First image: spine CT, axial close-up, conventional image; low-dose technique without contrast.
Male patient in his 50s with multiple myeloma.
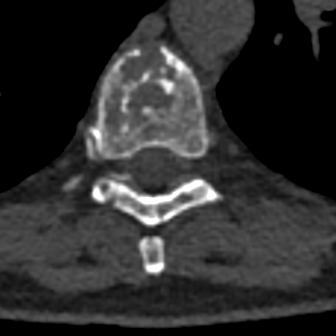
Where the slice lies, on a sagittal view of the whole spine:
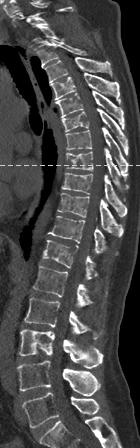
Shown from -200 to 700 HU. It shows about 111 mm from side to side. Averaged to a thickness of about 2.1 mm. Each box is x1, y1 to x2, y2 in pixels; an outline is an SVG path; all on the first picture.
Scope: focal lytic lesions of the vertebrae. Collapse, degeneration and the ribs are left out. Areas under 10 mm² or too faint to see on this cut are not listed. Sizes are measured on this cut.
Levels in the slice: T7 and T8.
Vertebra: x1=93 y1=44 x2=216 y2=223.
Spine lesions on this image:
[{"label": "lytic lesion", "size": "19 x 13 mm", "location": "in 3 parts (size of the first), outline M146 82L158 85L165 94H170L172 97L171 102L164 108H153L149 105L142 108L145 123L154 126L148 138L143 136L144 123L137 126L132 123L131 110L128 106L132 94Z, outline M147 44H155L163 58L165 66L160 71L165 73L167 68H174V78L162 76L153 78L152 70L149 68L144 70L138 78L123 81V65L129 59L140 56Z and outline M114 89H118V108L121 113L115 133L108 128V104L112 102L111 95Z"}]